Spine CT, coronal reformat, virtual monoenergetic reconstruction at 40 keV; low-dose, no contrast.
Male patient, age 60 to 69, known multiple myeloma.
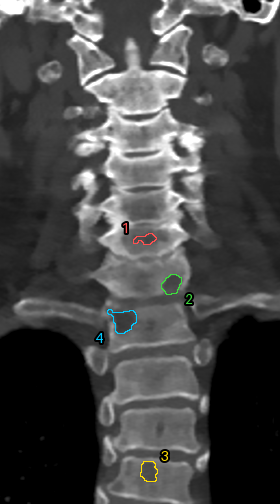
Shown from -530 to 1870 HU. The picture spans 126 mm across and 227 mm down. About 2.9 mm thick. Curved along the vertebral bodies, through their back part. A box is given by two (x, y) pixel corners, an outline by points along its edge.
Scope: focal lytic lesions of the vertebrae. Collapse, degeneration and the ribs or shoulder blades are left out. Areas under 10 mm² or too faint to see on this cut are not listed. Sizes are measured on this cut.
Vertebrae in view: C1 to T4.
Vertebrae:
C1: (38, 25)-(228, 83)
C2: (64, 42)-(211, 115)
C3: (71, 107)-(202, 153)
C4: (73, 137)-(202, 187)
C5: (77, 174)-(204, 224)
C6: (76, 205)-(211, 258)
C7: (68, 249)-(190, 297)
T1: (105, 300)-(195, 353)
T2: (112, 356)-(200, 403)
T3: (116, 407)-(200, 453)
T4: (107, 456)-(193, 503)
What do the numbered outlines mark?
1. 10 x 4 mm lytic lesion, at (134, 234)-(155, 243).
2. 9 x 7 mm lytic lesion, at (162, 275)-(180, 293).
3. 10 x 7 mm lytic lesion, at (141, 462)-(156, 480).
4. 13 x 10 mm lytic lesion, at (108, 310)-(135, 332).